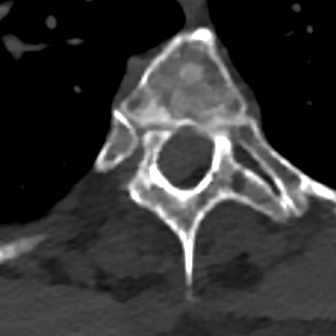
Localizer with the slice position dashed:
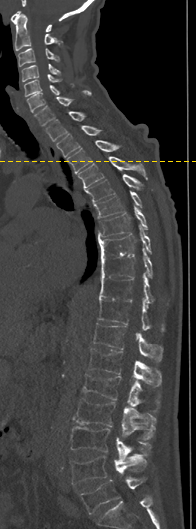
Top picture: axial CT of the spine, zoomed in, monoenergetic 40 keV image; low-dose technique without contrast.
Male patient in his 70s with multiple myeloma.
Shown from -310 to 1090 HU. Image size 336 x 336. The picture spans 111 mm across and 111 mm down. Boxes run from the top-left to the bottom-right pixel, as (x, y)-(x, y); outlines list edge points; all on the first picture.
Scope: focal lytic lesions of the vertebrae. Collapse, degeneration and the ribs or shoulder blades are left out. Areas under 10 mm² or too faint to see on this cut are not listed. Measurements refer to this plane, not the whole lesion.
Levels in the slice: T3 and T4.
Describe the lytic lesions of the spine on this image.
- 5 x 3 mm osteolytic lesion, at (127, 98)-(140, 109).